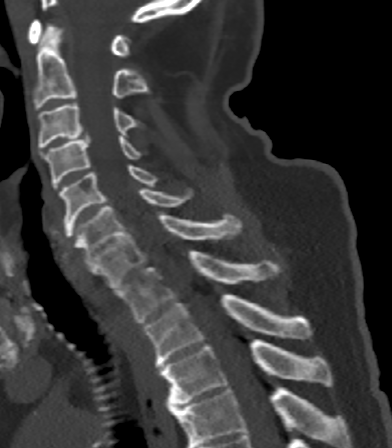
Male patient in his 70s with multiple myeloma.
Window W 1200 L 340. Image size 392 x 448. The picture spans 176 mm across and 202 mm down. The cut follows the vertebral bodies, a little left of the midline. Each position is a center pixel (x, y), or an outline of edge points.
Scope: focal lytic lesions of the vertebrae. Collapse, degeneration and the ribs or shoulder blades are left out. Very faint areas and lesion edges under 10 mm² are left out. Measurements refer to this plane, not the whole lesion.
Sagittal CT reformat of the spine, 80 keV virtual monoenergetic image; low-dose technique without contrast.
Levels shown: C1 to T5.
Spine lesions on this image:
6 x 4 mm osteolytic lesion, at center (84, 185). Osteolytic lesion, 8 x 5 mm, at center (160, 289). 9 x 6 mm osteolytic lesion, at center (209, 361). Osteolytic lesion, partly shown, at center (236, 445).
Summary: four osteolytic lesions.